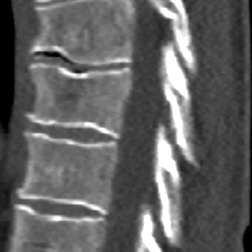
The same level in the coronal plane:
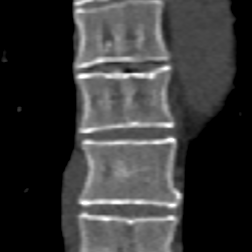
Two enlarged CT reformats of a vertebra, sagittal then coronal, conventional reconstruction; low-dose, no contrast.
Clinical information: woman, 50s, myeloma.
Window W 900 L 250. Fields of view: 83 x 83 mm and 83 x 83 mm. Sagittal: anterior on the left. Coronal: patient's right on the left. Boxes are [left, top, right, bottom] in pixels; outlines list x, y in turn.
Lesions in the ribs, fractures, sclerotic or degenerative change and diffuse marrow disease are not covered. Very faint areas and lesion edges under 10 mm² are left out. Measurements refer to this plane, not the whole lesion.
The pictures show the thoracic spine.
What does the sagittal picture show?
1.1 x 0.7 cm osteolytic lesion, at [55, 79, 83, 105]. Partly shown osteolytic lesion, at [26, 237, 49, 251].
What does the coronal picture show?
0.6 x 0.2 cm osteolytic lesion, at [103, 24, 110, 42]. 0.4 x 0.3 cm osteolytic lesion, at [126, 28, 134, 39]. 1.0 x 0.4 cm osteolytic lesion, at [111, 83, 122, 112]. 0.8 x 0.4 cm osteolytic lesion, at [135, 79, 148, 102].
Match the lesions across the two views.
The lesion at [55, 79, 83, 105] (sagittal) is the one at [135, 79, 148, 102] (coronal): 9 mm front to back, 4 mm side to side, 9 mm tall.